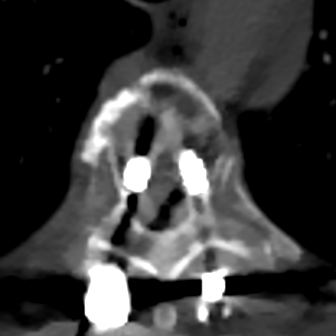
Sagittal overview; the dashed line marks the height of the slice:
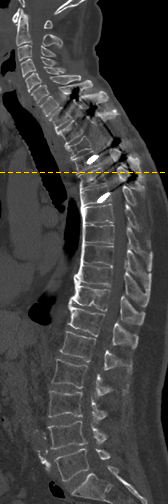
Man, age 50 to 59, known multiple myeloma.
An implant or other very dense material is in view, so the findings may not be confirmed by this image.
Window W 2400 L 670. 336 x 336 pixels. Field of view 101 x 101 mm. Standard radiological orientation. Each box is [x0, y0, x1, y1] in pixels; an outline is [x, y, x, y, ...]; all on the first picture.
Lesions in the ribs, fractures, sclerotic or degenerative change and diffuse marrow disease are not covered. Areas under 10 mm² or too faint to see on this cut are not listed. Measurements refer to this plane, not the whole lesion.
First image: axial CT of the spine, zoomed in, 40 keV virtual monoenergetic image; low-dose technique without contrast.
Levels in the slice: T4 and T5.
The vertebra's cross-section is at [89, 91, 270, 279].
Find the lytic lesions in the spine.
7 by 5 mm osteolytic lesion, at [157, 150, 172, 171].
Summary: one osteolytic lesion.